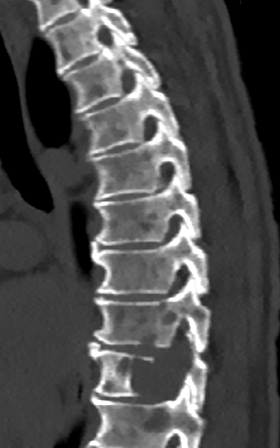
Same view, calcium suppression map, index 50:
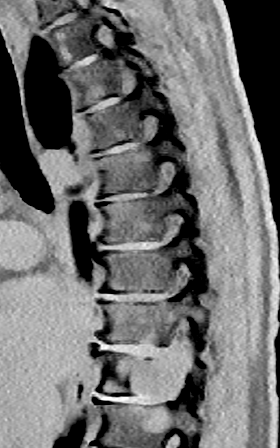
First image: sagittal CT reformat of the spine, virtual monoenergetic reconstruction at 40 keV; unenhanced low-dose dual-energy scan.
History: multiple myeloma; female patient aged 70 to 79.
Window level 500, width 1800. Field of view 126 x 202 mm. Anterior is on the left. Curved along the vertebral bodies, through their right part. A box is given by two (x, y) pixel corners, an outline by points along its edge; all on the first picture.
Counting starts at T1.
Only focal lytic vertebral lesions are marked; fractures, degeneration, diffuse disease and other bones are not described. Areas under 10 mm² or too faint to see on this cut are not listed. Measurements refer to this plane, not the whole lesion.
The image shows T1 to T10.
Spine lesions on this image:
- 7 x 3 mm focal lytic lesion, at (59, 45)-(69, 59).
- 6 x 5 mm focal lytic lesion, at (90, 85)-(102, 96).
- 6 x 3 mm focal lytic lesion, at (112, 129)-(125, 136).
- 4 x 3 mm focal lytic lesion, at (109, 220)-(117, 227).
- 6 x 4 mm focal lytic lesion, at (140, 221)-(153, 231).
- 8 x 3 mm focal lytic lesion, at (116, 307)-(123, 323).
- 9 x 3 mm focal lytic lesion, at (131, 317)-(147, 330).
- 6 x 3 mm focal lytic lesion, at (142, 337)-(154, 343).
- 7 x 5 mm focal lytic lesion, at (162, 311)-(176, 323).
- 34 x 18 mm focal lytic lesion, in 2 parts (size of the first), outline (157, 355) (188, 355) (191, 358) (191, 366) (180, 383) (162, 381) (151, 393) (141, 395) (131, 386) (131, 376) (122, 375) (119, 371) (120, 363) (125, 358) (129, 360) (139, 358) (151, 363) and (103, 382)-(112, 391).
- 6 x 3 mm focal lytic lesion, at (112, 428)-(121, 437).
- 4 x 3 mm focal lytic lesion, at (129, 428)-(136, 437).
- 12 x 9 mm focal lytic lesion, at (144, 409)-(168, 432).